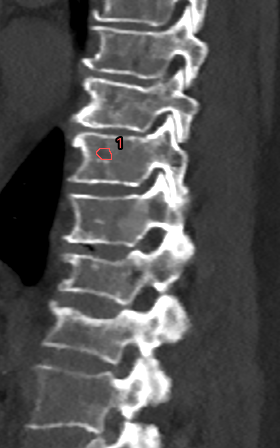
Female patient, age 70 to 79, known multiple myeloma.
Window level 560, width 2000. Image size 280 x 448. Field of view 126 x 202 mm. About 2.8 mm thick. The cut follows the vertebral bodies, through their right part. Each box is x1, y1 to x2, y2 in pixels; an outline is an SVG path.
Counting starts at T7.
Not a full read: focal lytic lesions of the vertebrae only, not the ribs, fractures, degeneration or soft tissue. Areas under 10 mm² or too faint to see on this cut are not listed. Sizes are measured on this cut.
Sagittal CT reformat of the spine, monoenergetic 40 keV image; low-dose technique without contrast.
Vertebrae in view: T7 to L3.
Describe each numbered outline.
1. 7 x 4 mm lytic lesion, at x1=97 y1=149 x2=110 y2=158.